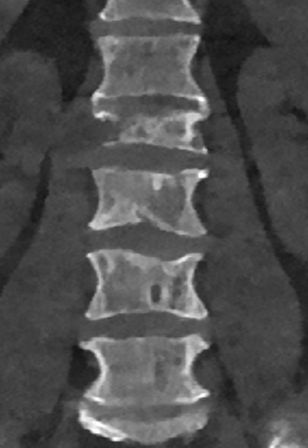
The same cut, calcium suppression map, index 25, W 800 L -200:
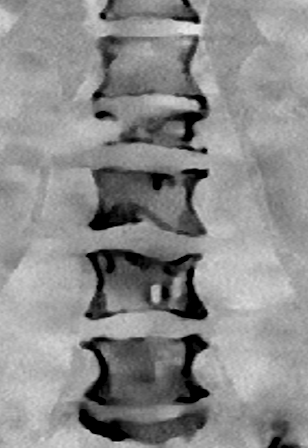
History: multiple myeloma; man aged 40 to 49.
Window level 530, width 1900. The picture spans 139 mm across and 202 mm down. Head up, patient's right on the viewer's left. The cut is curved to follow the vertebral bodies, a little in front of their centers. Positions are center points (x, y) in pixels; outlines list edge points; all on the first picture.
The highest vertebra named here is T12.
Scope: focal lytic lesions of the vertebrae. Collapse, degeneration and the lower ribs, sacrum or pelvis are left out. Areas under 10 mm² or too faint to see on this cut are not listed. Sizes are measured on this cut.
First image: spine CT, coronal reformat, virtual monoenergetic reconstruction at 40 keV; low-dose technique without contrast.
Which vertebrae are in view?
Levels shown: T12 to L5.
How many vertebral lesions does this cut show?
Six lytic lesions.
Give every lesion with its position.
- Lytic lesion, 1.2 x 0.9 cm, at center (115, 128).
- Lytic lesion, 0.6 x 0.4 cm, at center (195, 143).
- Lytic lesion, 2.0 x 1.8 cm, at center (165, 203).
- Lytic lesion, 0.8 x 0.5 cm, at center (156, 292).
- Lytic lesion, 1.8 x 0.5 cm, at center (177, 289).
- Lytic lesion, 1.0 x 0.5 cm, seen as 2 separate areas, of which the first was measured, center (172, 357) and center (158, 369).